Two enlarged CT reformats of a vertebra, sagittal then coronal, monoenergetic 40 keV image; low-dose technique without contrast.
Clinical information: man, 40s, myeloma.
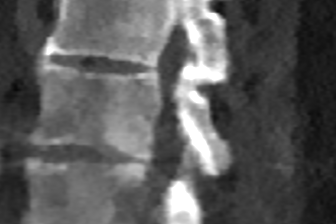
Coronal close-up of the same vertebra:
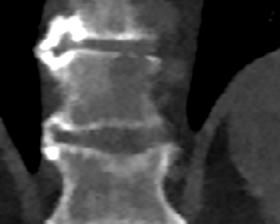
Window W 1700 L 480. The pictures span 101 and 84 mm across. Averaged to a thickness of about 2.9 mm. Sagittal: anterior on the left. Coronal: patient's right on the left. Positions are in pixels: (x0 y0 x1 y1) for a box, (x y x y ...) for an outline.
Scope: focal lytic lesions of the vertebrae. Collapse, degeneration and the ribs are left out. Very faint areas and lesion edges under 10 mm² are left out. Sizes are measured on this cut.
The pictures show the thoracic spine.
The pictures are centered on T11. Also in view: T10 and T12.
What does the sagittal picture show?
Focal osteolytic lesion, 1.0 x 0.6 cm, at (45 115 78 138).
Focal osteolytic lesion, 1.2 x 0.5 cm, at (65 79 104 96).
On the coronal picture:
- Focal osteolytic lesion, 2.1 x 0.7 cm, at (73 100 144 123).
- Focal osteolytic lesion, 1.4 x 0.9 cm, at (107 58 150 87).
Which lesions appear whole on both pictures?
Sagittal (45 115 78 138) matches coronal (73 100 144 123); AP 10 mm, transverse 21 mm, craniocaudal 7 mm.